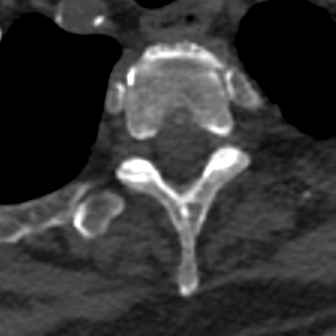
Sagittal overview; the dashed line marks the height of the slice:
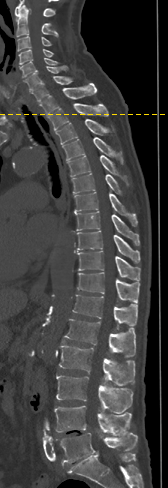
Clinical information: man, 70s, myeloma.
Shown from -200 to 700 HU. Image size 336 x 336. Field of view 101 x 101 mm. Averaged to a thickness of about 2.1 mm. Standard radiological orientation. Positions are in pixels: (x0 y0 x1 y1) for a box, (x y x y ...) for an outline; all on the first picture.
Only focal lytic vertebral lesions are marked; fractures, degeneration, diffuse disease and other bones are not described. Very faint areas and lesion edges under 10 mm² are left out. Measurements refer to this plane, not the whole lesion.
Top picture: transverse CT image centered on the spine, conventional image; low-dose technique without contrast.
The slice cuts parts of T1, T2 and T3.
Vertebra: (119 64 247 295).
Recorded lesions:
No lytic lesion is recorded on this cut.